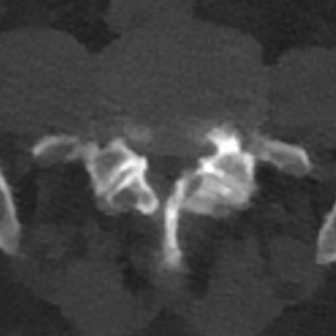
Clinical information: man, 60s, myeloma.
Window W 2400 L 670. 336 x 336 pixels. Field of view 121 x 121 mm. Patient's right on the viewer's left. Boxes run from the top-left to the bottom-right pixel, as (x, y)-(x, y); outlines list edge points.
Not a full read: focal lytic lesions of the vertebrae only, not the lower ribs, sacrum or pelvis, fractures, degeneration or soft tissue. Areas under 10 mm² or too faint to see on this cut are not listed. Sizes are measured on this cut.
Transverse CT image centered on the spine, virtual monoenergetic reconstruction at 40 keV; low-dose, no contrast.
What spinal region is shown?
The slice lies in the lumbar spine.
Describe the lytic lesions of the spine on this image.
No lytic lesion was outlined on this cut.